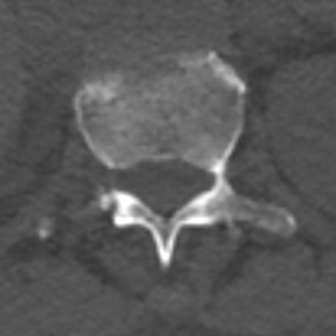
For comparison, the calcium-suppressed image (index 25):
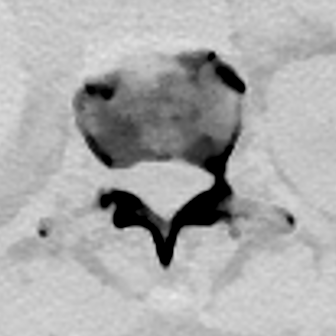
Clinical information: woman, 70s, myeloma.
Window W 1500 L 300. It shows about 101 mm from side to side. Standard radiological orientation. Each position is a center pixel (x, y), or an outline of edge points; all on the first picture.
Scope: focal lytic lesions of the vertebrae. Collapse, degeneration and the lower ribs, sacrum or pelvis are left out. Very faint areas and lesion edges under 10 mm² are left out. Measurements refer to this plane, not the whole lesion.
First image: spine CT, axial close-up, conventional reconstruction; unenhanced low-dose dual-energy scan.
Lumbar spine.
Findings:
No focal lytic lesion is marked on this image.